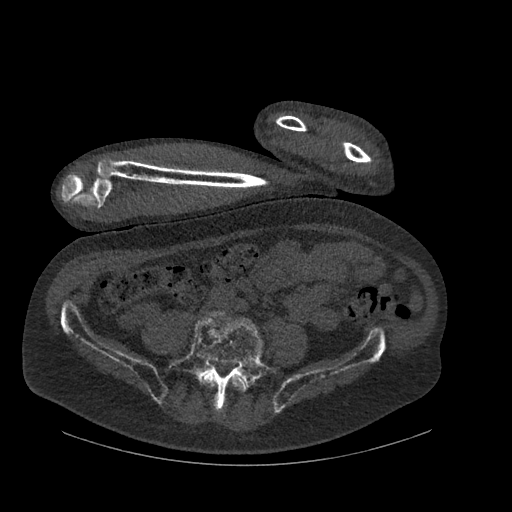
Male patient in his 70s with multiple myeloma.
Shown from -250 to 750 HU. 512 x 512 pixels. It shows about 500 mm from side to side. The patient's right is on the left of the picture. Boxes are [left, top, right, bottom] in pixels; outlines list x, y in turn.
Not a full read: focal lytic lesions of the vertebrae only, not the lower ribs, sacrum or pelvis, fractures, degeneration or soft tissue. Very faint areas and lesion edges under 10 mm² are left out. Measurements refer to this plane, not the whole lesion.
Transverse CT image of the body, conventional image; non-contrast, dual-layer spectral CT.
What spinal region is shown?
Lumbar spine.
The slice cuts parts of L4 and L5.
L5 lies at [170, 313, 275, 402].
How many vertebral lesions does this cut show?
Three focal lytic lesions.
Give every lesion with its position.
1.4 x 0.9 cm focal lytic lesion, in 2 parts (size of the first), [180, 360, 193, 368] and [193, 357, 202, 363].
2.0 x 1.1 cm focal lytic lesion, in 2 parts (size of the first), [201, 326, 212, 344] and [223, 331, 235, 345].
1.1 x 0.5 cm focal lytic lesion, in 2 parts (size of the first), [244, 342, 253, 349] and [241, 337, 244, 341].